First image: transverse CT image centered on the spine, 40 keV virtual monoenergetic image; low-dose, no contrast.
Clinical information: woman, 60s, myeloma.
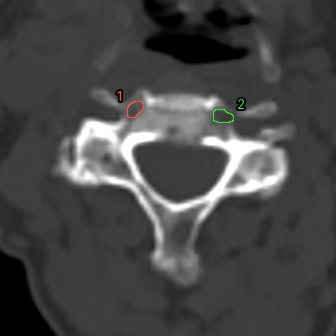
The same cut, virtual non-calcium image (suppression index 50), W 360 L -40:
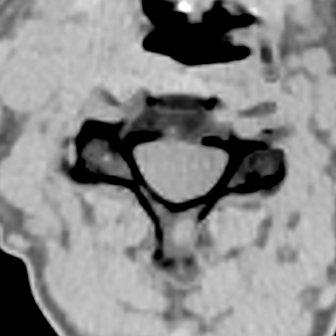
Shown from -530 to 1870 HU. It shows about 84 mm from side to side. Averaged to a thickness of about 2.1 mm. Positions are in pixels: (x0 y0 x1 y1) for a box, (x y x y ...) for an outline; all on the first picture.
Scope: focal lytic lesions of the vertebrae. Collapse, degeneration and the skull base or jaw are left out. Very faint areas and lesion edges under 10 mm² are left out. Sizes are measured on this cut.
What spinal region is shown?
The slice lies in the cervical spine.
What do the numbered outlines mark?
1. Osteolytic lesion, 0.4 x 0.3 cm, at (128 102 142 116).
2. Osteolytic lesion, 0.5 x 0.3 cm, at (214 110 232 121).